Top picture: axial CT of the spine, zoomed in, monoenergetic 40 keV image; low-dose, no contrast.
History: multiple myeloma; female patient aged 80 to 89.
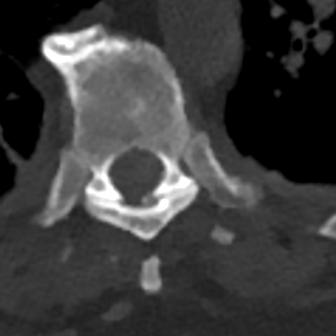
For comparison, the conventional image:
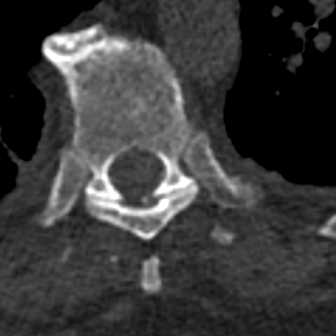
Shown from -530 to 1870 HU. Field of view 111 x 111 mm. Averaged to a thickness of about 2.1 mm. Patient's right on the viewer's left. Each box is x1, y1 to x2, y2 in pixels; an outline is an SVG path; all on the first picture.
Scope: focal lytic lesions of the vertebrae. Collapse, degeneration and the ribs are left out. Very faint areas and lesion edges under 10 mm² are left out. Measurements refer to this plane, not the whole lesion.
The slice lies in the thoracic spine.
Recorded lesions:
No focal lytic lesion is marked on this image.